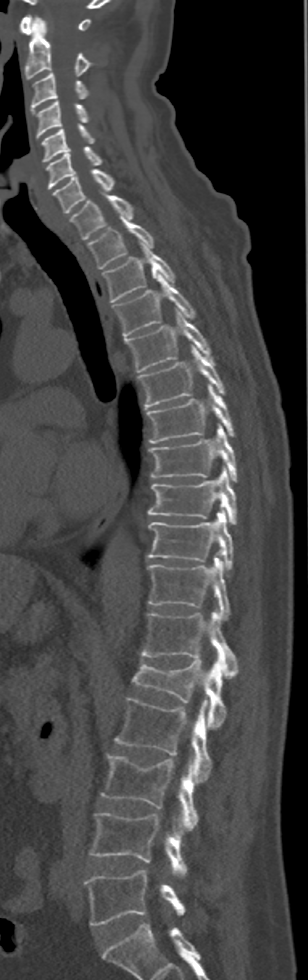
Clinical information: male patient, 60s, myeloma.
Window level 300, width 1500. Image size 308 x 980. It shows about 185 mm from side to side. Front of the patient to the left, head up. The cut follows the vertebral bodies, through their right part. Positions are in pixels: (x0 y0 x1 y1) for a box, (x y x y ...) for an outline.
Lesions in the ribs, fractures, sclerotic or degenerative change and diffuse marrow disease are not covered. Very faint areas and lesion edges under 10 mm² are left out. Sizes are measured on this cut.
Spine CT, sagittal reformat, conventional image; non-contrast, dual-layer spectral CT.
Levels shown: C1 to L5.
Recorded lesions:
0.8 x 0.5 cm osteolytic lesion, at (164 719 174 729).
Total: one osteolytic lesion.